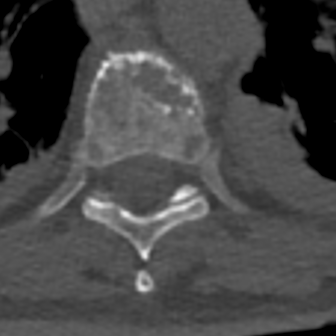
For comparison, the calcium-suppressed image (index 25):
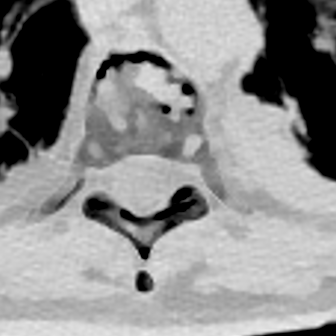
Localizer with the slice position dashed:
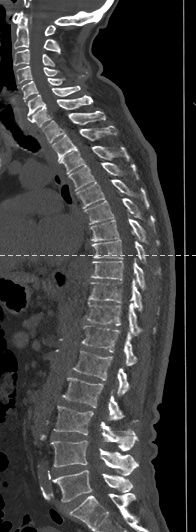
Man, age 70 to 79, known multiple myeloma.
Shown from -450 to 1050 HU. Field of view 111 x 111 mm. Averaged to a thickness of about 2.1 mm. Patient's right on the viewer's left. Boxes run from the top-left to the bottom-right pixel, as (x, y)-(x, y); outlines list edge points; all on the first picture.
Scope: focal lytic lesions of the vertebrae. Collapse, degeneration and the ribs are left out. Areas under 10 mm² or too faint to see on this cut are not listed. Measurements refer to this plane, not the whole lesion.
First image: axial CT slice, enlarged on the vertebra, conventional reconstruction; low-dose technique without contrast.
Levels in the slice: T7, T8 and T9.
The vertebra's cross-section is at (82, 51)-(208, 257).
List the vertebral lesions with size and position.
- Focal lytic lesion, 2.1 x 0.9 cm, seen as 2 separate areas, of which the first was measured, outline (144, 63) (147, 63) (151, 69) (161, 70) (164, 74) (164, 82) (176, 85) (179, 94) (190, 99) (190, 106) (182, 107) (178, 104) (158, 101) (151, 92) (146, 92) (135, 85) (133, 79) (141, 73) (141, 65) and (100, 81)-(114, 92).
- Focal lytic lesion, 0.5 x 0.3 cm, at (113, 120)-(125, 130).
- Focal lytic lesion, 0.8 x 0.5 cm, at (183, 135)-(202, 157).